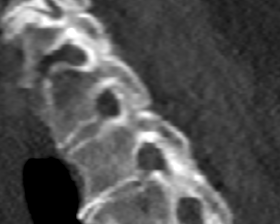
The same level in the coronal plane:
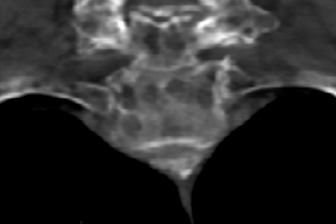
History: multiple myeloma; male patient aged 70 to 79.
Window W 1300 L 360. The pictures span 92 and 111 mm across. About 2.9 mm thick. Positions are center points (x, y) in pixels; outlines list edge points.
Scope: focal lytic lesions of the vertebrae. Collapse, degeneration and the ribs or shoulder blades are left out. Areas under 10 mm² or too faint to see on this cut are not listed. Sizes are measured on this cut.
Sagittal and coronal CT close-ups of one vertebra, conventional reconstruction; low-dose technique without contrast.
Region: cervical and thoracic spine.
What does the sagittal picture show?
| Label | Size on this cut | Position |
|---|---|---|
| focal osteolytic lesion | 16 x 9 mm | center (65, 93) |
| focal osteolytic lesion | 6 x 4 mm | center (143, 204) |
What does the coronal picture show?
| Finding | Size | Location |
|---|---|---|
| focal osteolytic lesion | 8 x 5 mm | center (151, 42) |
| focal osteolytic lesion | 8 x 6 mm | in 2 parts (size of the first), center (130, 125) and center (127, 96) |
| focal osteolytic lesion | 16 x 12 mm | in 2 parts (size of the first), outline (210, 71) (214, 72) (214, 82) (211, 85) (214, 102) (210, 108) (188, 103) (179, 98) (179, 92) (169, 90) (171, 83) (175, 80) (180, 81) (186, 89) (198, 89) (207, 81) (206, 75) and center (151, 91) |
| focal osteolytic lesion | 6 x 5 mm | center (171, 126) |